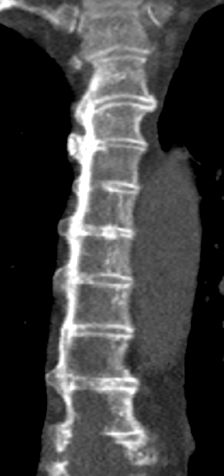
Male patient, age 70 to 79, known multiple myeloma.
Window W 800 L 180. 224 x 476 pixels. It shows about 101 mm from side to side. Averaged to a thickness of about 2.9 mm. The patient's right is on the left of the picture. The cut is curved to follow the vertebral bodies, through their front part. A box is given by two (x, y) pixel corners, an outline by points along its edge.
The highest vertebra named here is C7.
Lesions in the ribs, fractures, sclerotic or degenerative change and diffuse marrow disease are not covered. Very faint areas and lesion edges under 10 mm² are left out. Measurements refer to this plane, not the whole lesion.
Coronal CT reformat of the spine, 120 keV virtual monoenergetic image; low-dose, no contrast.
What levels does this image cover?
The image shows C7 to T10.
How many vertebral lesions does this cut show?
Three focal lytic lesions.
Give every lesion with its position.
22 by 17 mm focal lytic lesion, outline (78, 337) (95, 337) (108, 340) (108, 349) (103, 352) (106, 354) (106, 370) (102, 369) (98, 372) (82, 374) (79, 370) (69, 367) (70, 350).
21 by 18 mm focal lytic lesion, at (72, 390)-(112, 431).
Partly shown focal lytic lesion, outline (99, 446) (110, 449) (112, 452) (120, 452) (115, 455) (120, 457) (116, 458) (115, 462) (111, 457) (107, 459) (116, 470) (125, 471) (129, 466) (132, 466) (136, 471) (128, 475) (71, 475) (68, 470) (72, 459) (70, 450).